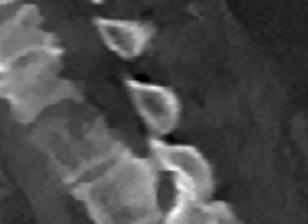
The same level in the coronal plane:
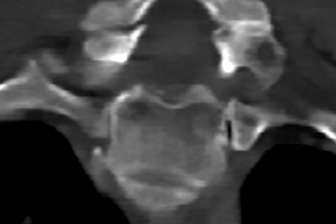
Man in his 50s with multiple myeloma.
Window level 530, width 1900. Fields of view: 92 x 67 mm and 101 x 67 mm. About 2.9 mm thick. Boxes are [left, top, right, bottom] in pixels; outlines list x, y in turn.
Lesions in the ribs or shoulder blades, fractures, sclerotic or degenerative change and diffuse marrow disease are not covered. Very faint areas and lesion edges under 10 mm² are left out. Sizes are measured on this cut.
Two enlarged CT reformats of a vertebra, sagittal then coronal, virtual monoenergetic reconstruction at 40 keV; non-contrast, dual-layer spectral CT.
Region: cervical and thoracic spine.
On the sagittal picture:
Focal lytic lesion, 12 x 8 mm, seen as 2 separate areas, of which the first was measured, [69, 105, 94, 141] and outline [50, 133, 60, 135, 62, 143, 68, 147, 68, 152, 77, 156, 76, 168, 73, 169, 56, 157, 49, 144].
Focal lytic lesion, partly visible, at [114, 207, 142, 223].
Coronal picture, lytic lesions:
Focal lytic lesion, 9 x 6 mm, at [121, 100, 149, 119].
Focal lytic lesion, 16 x 12 mm, at [169, 102, 220, 144].